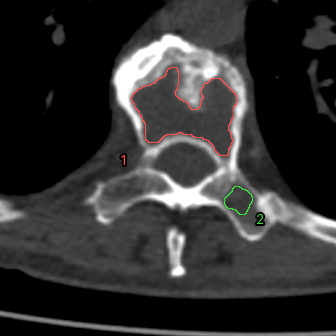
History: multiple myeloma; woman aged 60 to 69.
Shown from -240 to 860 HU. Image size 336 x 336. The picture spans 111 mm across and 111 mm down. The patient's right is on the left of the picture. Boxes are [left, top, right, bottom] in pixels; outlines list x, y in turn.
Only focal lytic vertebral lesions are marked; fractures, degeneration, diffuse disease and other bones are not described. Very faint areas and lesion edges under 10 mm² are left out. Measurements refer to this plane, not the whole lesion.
Axial CT of the spine, zoomed in, conventional reconstruction; low-dose technique without contrast.
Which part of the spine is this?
The slice lies in the thoracic spine.
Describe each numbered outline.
1. 37 by 26 mm lytic lesion, outline [171, 68, 177, 72, 174, 95, 191, 110, 201, 106, 202, 89, 212, 79, 219, 79, 234, 94, 227, 125, 231, 141, 226, 154, 220, 154, 208, 139, 191, 133, 166, 133, 157, 141, 146, 138, 146, 123, 132, 97, 139, 89, 163, 78].
2. 9 by 8 mm lytic lesion, outline [235, 187, 246, 191, 251, 197, 244, 213, 228, 207, 225, 203, 225, 199].